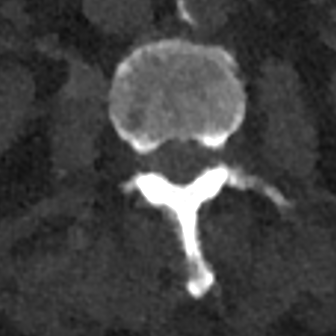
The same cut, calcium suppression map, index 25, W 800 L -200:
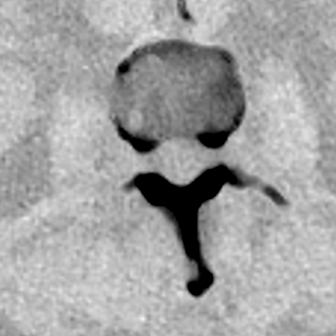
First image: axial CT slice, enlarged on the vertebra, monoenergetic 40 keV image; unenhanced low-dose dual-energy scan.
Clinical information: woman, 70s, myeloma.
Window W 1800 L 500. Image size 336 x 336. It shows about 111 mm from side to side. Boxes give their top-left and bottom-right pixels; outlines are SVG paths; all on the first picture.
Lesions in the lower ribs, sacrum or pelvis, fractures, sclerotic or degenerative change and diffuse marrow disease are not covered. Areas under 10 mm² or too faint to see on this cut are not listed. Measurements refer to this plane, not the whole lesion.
Region: lumbar spine.
The vertebra's cross-section is at x1=109 y1=39 x2=283 y2=296.
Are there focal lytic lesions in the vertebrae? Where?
| Finding | Size | Location |
|---|---|---|
| osteolytic lesion | 8 by 5 mm | x1=127 y1=108 x2=143 y2=130 |